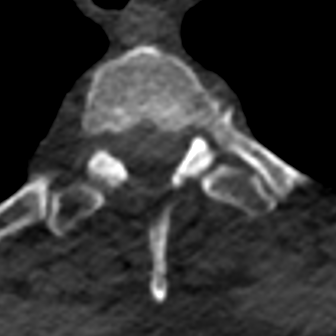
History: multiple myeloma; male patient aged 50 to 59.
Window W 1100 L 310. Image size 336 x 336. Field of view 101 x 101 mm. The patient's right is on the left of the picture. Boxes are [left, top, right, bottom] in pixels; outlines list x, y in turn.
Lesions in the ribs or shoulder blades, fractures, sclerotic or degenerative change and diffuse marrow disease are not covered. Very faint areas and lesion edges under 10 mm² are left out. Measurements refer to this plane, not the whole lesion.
Spine CT, axial close-up, standard (polyenergetic) image; unenhanced low-dose dual-energy scan.
Thoracic spine.
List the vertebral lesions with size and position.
No focal lytic lesion is marked on this image.